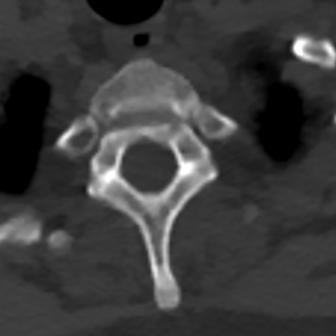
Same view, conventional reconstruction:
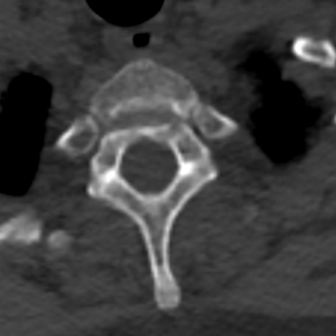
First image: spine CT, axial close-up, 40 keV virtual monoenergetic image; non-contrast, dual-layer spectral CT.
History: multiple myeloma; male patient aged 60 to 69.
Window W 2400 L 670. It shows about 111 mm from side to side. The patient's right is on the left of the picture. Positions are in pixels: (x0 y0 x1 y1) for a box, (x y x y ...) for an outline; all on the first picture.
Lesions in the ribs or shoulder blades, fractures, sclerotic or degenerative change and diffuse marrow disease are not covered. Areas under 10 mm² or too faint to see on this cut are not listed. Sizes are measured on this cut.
Region: thoracic spine.
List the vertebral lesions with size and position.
- 0.7 x 0.4 cm focal lytic lesion, at (105 82 127 93).
- 0.6 x 0.5 cm focal lytic lesion, at (175 82 189 99).